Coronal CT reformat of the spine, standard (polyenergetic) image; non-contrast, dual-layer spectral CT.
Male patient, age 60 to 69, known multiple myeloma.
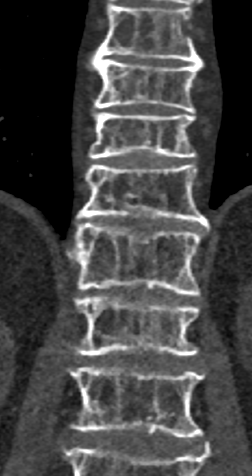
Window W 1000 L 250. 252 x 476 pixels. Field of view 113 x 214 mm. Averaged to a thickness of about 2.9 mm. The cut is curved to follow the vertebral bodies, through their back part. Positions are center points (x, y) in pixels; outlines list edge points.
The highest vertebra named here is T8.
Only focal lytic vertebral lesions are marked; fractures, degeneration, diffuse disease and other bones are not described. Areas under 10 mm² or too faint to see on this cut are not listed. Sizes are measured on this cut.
The image shows T8 to L3.
Lesions:
Focal lytic lesion, 1.5 x 0.9 cm, seen as 4 separate areas, of which the first was measured, center (123, 30), center (146, 32), center (165, 37) and center (185, 26).
Focal lytic lesion, 1.3 x 0.6 cm, seen as 3 separate areas, of which the first was measured, center (172, 85), center (151, 83) and center (138, 73).
Focal lytic lesion, 1.3 x 0.7 cm, seen as 3 separate areas, of which the first was measured, center (168, 135), center (128, 131) and center (153, 133).
Focal lytic lesion, 2.1 x 1.2 cm, seen as 2 separate areas, of which the first was measured, center (172, 193) and center (114, 191).
Focal lytic lesion, 0.9 x 0.5 cm, seen as 2 separate areas, of which the first was measured, center (150, 199) and center (140, 179).
Focal lytic lesion, 0.6 x 0.4 cm, at center (87, 235).
Focal lytic lesion, 2.3 x 1.2 cm, at center (100, 256).
Focal lytic lesion, 0.9 x 0.4 cm, at center (122, 246).
Focal lytic lesion, 1.8 x 1.2 cm, at center (166, 252).
Focal lytic lesion, 2.1 x 1.1 cm, outline (108, 307) (115, 312) (115, 320) (117, 322) (120, 320) (118, 314) (121, 310) (125, 310) (127, 313) (126, 320) (112, 333) (101, 334) (101, 342) (100, 345) (97, 346) (94, 343) (94, 336) (96, 333) (96, 326) (94, 324) (103, 310).
Focal lytic lesion, 0.8 x 0.6 cm, at center (167, 326).
Focal lytic lesion, 0.4 x 0.3 cm, at center (84, 377).
Focal lytic lesion, 1.5 x 1.2 cm, at center (101, 394).
Focal lytic lesion, 1.8 x 1.3 cm, seen as 2 separate areas, of which the first was measured, center (135, 400) and center (171, 405).
Focal lytic lesion, partly visible, seen as 2 separate areas, center (152, 469) and center (96, 466).